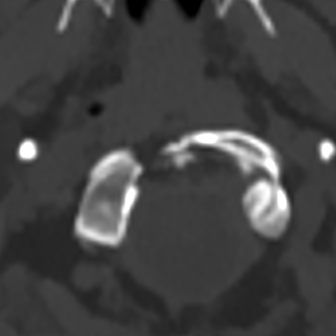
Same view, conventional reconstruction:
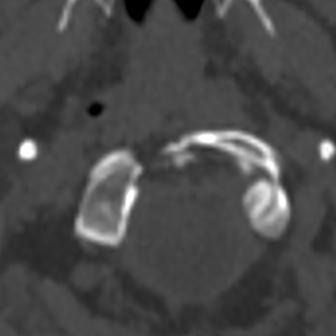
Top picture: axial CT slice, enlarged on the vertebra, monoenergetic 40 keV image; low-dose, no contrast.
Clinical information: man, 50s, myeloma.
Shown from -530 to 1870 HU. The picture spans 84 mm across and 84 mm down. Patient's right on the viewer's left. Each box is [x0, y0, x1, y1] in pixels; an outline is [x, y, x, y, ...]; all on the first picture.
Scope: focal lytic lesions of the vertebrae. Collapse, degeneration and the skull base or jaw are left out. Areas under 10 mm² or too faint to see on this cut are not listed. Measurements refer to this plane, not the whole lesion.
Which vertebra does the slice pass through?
This is C1.
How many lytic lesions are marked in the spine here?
No lytic lesion is recorded on this cut.